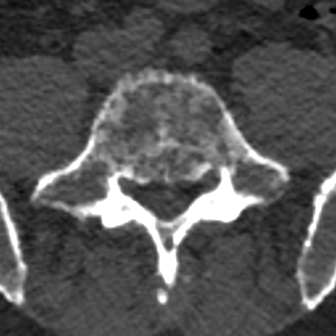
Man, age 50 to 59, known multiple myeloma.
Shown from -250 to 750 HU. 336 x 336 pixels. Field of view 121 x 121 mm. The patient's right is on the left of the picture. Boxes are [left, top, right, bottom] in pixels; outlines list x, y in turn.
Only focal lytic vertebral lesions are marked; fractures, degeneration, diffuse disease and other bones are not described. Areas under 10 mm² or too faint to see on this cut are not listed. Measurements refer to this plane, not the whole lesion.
Spine CT, axial close-up, conventional reconstruction; non-contrast, dual-layer spectral CT.
The slice lies in the lumbar spine.
Recorded lesions:
| Finding | Size | Location |
|---|---|---|
| focal lytic lesion | 20 by 7 mm | outline [92, 162, 100, 162, 106, 165, 106, 173, 78, 190, 69, 187, 68, 193, 61, 195, 60, 192, 64, 189, 58, 187, 57, 184, 61, 180, 79, 180] |
| focal lytic lesion | 30 by 17 mm | outline [158, 83, 171, 85, 172, 91, 165, 89, 151, 100, 151, 117, 156, 120, 156, 126, 151, 131, 139, 137, 123, 139, 110, 129, 99, 127, 103, 122, 110, 122, 113, 127, 120, 125, 123, 113, 128, 107, 124, 93, 137, 93, 142, 98, 148, 98, 149, 86] |
| focal lytic lesion | 20 by 10 mm | seen as 4 separate areas, of which the first was measured, outline [168, 148, 177, 149, 179, 163, 193, 151, 203, 154, 204, 159, 199, 161, 193, 158, 188, 166, 187, 174, 169, 176, 168, 166, 165, 163, 158, 161, 156, 167, 150, 165, 152, 157, 160, 155], [234, 164, 273, 197], [200, 102, 222, 134] and [179, 130, 196, 145] |